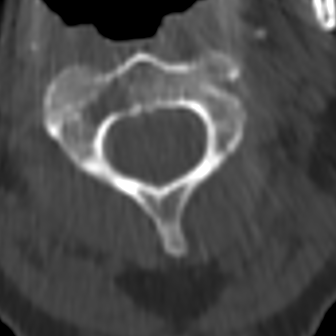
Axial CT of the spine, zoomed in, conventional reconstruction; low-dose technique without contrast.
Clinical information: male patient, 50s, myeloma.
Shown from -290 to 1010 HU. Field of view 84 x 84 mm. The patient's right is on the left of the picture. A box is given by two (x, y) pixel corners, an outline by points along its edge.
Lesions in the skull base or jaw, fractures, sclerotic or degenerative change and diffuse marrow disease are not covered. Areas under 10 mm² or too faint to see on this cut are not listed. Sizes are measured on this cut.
This is C2.
Recorded lesions:
Focal osteolytic lesion, 12 mm, outline (115, 82) (119, 82) (124, 90) (124, 106) (111, 108) (99, 123) (92, 123) (88, 105).
Total: one focal osteolytic lesion.